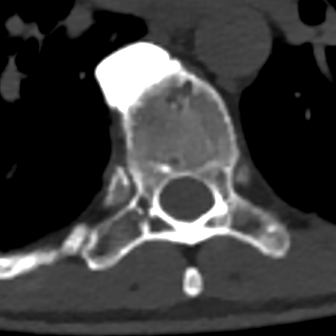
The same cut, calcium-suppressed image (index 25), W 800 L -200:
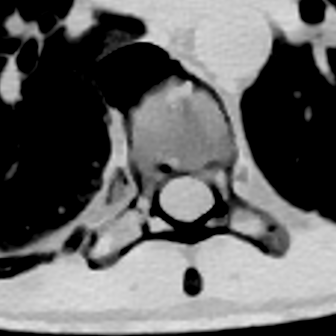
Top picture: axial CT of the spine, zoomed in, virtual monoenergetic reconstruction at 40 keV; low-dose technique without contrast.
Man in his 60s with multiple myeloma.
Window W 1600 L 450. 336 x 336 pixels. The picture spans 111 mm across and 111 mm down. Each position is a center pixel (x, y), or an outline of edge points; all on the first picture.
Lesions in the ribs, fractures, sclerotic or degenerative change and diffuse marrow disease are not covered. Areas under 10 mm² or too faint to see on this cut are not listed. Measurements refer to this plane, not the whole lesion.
Thoracic spine.
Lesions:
1.0 x 0.5 cm osteolytic lesion, at center (179, 91).
Total: one osteolytic lesion.